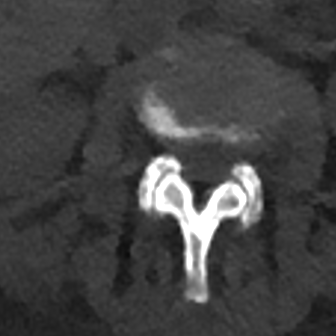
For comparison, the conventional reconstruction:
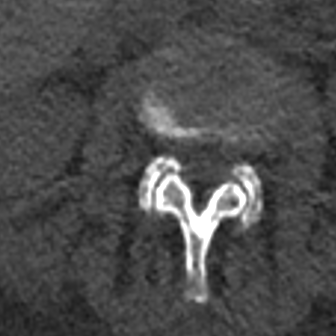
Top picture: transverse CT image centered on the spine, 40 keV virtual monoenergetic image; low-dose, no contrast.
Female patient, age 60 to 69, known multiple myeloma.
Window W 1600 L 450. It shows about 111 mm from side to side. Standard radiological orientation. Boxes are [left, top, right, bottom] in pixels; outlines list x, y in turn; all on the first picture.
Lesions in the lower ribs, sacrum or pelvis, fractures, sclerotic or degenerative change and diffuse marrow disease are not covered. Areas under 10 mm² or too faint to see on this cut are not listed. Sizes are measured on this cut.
Region: lumbar spine.
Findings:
No lytic lesion is recorded on this cut.